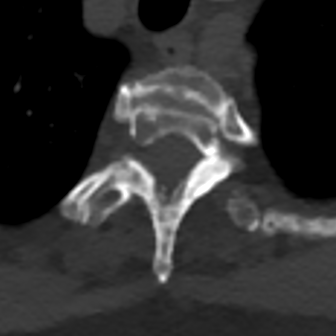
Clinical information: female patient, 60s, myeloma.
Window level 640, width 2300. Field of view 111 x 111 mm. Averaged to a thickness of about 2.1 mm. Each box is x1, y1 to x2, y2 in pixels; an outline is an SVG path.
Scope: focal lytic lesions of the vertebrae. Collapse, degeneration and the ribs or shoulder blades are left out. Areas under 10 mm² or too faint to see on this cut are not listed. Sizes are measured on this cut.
Axial CT of the spine, zoomed in, virtual monoenergetic reconstruction at 40 keV; low-dose technique without contrast.
The slice lies in the thoracic spine.
Recorded lesions:
Focal osteolytic lesion, 8 x 6 mm, at x1=136 y1=115 x2=155 y2=140.
In all, one focal osteolytic lesion on this image.